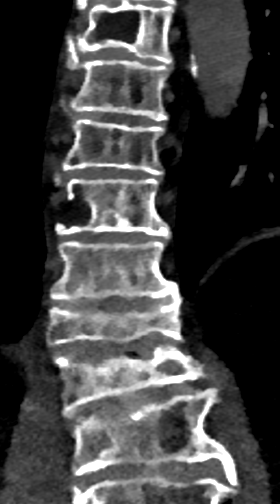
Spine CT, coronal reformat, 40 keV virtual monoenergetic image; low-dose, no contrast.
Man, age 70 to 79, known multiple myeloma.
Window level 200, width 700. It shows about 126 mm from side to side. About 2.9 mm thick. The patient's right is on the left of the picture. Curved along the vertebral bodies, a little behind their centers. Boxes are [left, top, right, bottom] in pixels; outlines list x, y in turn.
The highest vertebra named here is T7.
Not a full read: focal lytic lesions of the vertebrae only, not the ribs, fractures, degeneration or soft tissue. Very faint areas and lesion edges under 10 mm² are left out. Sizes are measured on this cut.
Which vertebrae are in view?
Levels shown: T7 to L3.
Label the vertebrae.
T7: [79, 5, 172, 61]
T8: [72, 61, 169, 119]
T9: [63, 120, 162, 173]
T10: [56, 179, 167, 234]
T11: [50, 242, 177, 298]
T12: [46, 301, 180, 344]
L1: [57, 348, 199, 410]
L2: [74, 391, 232, 474]
L3: [74, 479, 227, 503]
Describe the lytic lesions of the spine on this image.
- Osteolytic lesion, 27 x 15 mm, seen as 2 separate areas, of which the first was measured, outline [119, 11, 140, 12, 138, 32, 133, 42, 128, 43, 113, 38, 104, 39, 102, 43, 87, 40, 87, 36, 96, 26, 95, 15] and [157, 16, 162, 33].
- Osteolytic lesion, 6 x 5 mm, at [111, 77, 121, 89].
- Osteolytic lesion, 14 x 7 mm, at [129, 75, 143, 105].
- Osteolytic lesion, 10 x 6 mm, at [89, 134, 103, 154].
- Osteolytic lesion, 14 x 8 mm, at [129, 134, 145, 163].
- Osteolytic lesion, 21 x 13 mm, at [62, 184, 91, 227].
- Osteolytic lesion, 4 x 3 mm, at [107, 217, 115, 225].
- Osteolytic lesion, 8 x 5 mm, seen as 2 separate areas, of which the first was measured, [131, 209, 143, 225] and [131, 194, 139, 206].
- Osteolytic lesion, 7 x 6 mm, at [53, 322, 65, 337].
- Osteolytic lesion, 6 x 4 mm, at [80, 325, 93, 334].
- Osteolytic lesion, 8 x 5 mm, at [110, 370, 125, 382].
- Osteolytic lesion, 5 x 3 mm, at [140, 372, 149, 379].
- Osteolytic lesion, 13 x 7 mm, at [155, 360, 184, 374].
- Osteolytic lesion, 13 x 10 mm, outline [84, 434, 86, 434, 94, 443, 97, 443, 100, 439, 105, 439, 106, 441, 104, 447, 91, 461, 83, 442].
- Osteolytic lesion, 24 x 14 mm, at [159, 402, 190, 453].
- Osteolytic lesion, partly visible, at [142, 486, 209, 503].